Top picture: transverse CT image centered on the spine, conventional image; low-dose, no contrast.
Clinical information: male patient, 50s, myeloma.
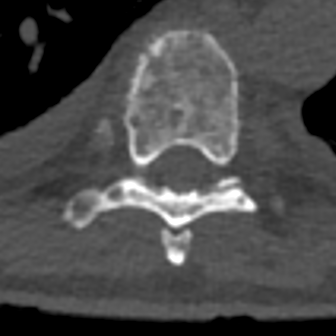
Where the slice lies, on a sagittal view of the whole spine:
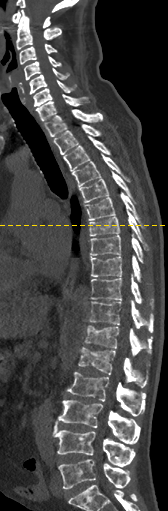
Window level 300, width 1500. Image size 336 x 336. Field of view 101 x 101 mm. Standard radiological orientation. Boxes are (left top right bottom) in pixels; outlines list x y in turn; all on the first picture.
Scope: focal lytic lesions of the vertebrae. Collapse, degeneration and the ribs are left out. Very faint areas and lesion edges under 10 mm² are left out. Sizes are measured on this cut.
The slice cuts parts of T6 and T7.
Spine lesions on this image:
[{"label": "focal lytic lesion", "size": "0.6 x 0.4 cm", "location": "(193 114 205 131)"}]